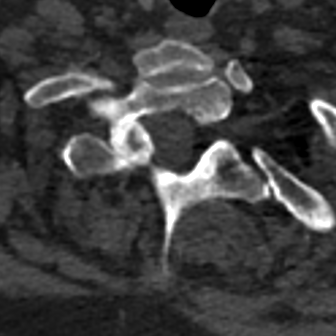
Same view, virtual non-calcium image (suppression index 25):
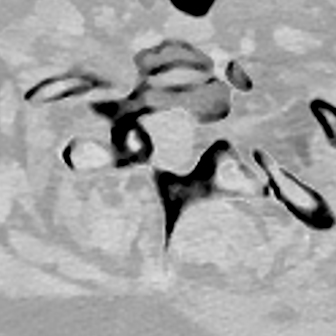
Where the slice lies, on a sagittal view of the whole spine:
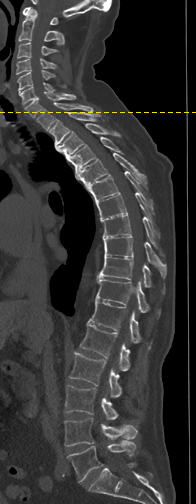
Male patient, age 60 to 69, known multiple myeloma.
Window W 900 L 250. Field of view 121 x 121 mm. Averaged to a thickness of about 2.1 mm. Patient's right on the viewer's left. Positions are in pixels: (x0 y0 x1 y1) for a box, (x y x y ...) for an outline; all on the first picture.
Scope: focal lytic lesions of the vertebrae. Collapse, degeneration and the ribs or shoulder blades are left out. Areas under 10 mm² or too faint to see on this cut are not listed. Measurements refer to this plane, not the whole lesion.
First image: axial CT slice, enlarged on the vertebra, conventional image; non-contrast, dual-layer spectral CT.
Levels in the slice: C7, T1 and T2.
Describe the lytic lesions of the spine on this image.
- Osteolytic lesion, 8 x 6 mm, at (220 160 237 180).